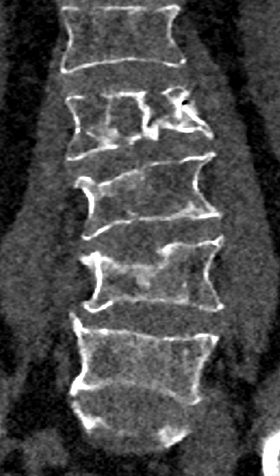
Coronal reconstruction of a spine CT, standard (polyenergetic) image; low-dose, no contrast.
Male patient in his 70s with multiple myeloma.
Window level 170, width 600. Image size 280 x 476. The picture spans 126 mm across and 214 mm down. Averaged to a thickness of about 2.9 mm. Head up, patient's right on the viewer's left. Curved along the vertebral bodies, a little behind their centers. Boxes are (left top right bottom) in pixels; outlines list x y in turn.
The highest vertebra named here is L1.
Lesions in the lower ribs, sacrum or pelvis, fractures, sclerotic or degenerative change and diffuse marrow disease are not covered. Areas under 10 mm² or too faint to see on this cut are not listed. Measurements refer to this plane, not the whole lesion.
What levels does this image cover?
The image shows L1 to L5.
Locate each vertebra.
L1: (60 5 185 72)
L2: (65 86 211 158)
L3: (74 153 220 238)
L4: (80 236 222 311)
L5: (71 316 218 404)
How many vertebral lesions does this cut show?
Eight focal osteolytic lesions.
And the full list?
Focal osteolytic lesion, 8 x 6 mm, at (82 23 96 37).
Focal osteolytic lesion, 26 x 14 mm, outline (95 95 102 97 107 102 103 106 105 109 99 117 98 122 86 127 86 134 96 142 96 146 84 150 80 138 82 121 78 114 76 101).
Focal osteolytic lesion, 18 x 14 mm, seen as 2 separate areas, of which the first was measured, (110 98 140 136) and (146 91 172 120).
Focal osteolytic lesion, 22 x 12 mm, at (150 161 195 190).
Focal osteolytic lesion, 15 x 10 mm, at (106 270 138 295).
Focal osteolytic lesion, 8 x 6 mm, at (189 258 203 273).
Focal osteolytic lesion, 14 x 12 mm, at (93 347 118 376).
Focal osteolytic lesion, 12 x 8 mm, at (171 341 196 358).